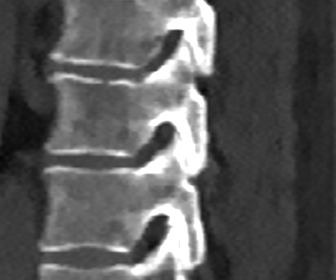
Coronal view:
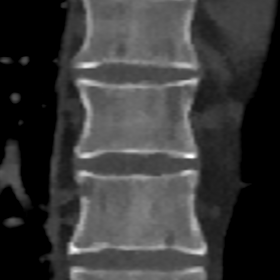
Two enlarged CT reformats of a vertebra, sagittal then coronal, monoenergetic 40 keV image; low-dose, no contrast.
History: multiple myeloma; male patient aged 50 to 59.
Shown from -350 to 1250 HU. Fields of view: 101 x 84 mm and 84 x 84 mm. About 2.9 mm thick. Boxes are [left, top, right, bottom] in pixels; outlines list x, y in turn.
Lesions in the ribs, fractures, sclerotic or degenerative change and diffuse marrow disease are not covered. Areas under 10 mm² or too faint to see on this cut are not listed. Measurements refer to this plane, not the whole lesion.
Region: thoracic spine.
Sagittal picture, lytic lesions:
[{"label": "focal lytic lesion", "size": "15 by 9 mm", "location": "[76, 82, 124, 113]"},
{"label": "focal lytic lesion", "size": "6 by 3 mm", "location": "[103, 222, 118, 236]"}]
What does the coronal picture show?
[{"label": "focal lytic lesion", "size": "4 by 3 mm", "location": "[116, 44, 125, 58]"},
{"label": "focal lytic lesion", "size": "9 by 5 mm", "location": "[165, 86, 180, 115]"},
{"label": "focal lytic lesion", "size": "4 by 4 mm", "location": "[80, 182, 92, 194]"}]
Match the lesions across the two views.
Sagittal [76, 82, 124, 113] matches coronal [165, 86, 180, 115]; AP 14 mm, transverse 5 mm, craniocaudal 9 mm.